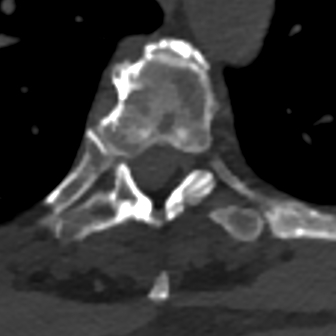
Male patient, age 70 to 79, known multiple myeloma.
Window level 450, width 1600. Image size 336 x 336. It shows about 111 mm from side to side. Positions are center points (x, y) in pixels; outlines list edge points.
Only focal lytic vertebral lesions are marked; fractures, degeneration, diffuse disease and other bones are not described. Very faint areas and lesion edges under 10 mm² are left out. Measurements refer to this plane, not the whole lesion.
Transverse CT image centered on the spine, virtual monoenergetic reconstruction at 40 keV; non-contrast, dual-layer spectral CT.
Region: thoracic spine.
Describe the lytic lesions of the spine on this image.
1.8 x 0.9 cm focal osteolytic lesion, at center (187, 94).
Total: one focal osteolytic lesion.